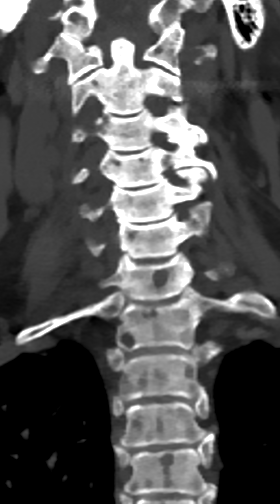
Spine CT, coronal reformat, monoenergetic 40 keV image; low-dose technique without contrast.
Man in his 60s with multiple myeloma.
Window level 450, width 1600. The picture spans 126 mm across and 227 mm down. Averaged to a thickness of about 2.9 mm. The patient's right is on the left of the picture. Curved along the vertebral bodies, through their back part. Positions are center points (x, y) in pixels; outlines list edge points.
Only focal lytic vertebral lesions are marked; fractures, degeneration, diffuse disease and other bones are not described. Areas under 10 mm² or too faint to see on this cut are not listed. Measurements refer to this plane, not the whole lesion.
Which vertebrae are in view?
Levels shown: C1 to T5.
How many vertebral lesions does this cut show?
Seven lytic lesions.
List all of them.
- Lytic lesion, 8 by 5 mm, at center (102, 124).
- Lytic lesion, 10 by 7 mm, at center (161, 278).
- Lytic lesion, 7 by 5 mm, at center (127, 340).
- Lytic lesion, 6 by 3 mm, at center (149, 313).
- Lytic lesion, 4 by 4 mm, at center (143, 380).
- Lytic lesion, 4 by 3 mm, at center (188, 371).
- Lytic lesion, 15 by 6 mm, at center (166, 470).